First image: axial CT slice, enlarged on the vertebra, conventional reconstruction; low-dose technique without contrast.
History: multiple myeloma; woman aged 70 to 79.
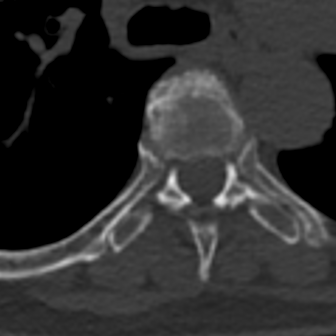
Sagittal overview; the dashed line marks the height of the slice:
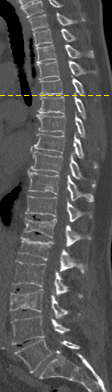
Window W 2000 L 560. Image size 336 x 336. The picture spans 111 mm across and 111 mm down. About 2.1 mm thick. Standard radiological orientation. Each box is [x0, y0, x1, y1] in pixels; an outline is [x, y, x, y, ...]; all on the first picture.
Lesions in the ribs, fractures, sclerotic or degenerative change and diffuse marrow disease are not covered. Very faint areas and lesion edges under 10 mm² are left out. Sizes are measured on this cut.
The slice cuts parts of T5 and T6.
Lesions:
No focal lytic lesion is marked on this image.